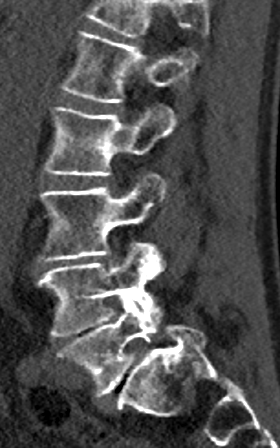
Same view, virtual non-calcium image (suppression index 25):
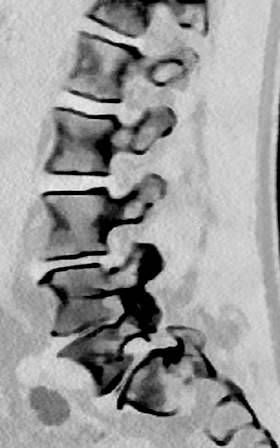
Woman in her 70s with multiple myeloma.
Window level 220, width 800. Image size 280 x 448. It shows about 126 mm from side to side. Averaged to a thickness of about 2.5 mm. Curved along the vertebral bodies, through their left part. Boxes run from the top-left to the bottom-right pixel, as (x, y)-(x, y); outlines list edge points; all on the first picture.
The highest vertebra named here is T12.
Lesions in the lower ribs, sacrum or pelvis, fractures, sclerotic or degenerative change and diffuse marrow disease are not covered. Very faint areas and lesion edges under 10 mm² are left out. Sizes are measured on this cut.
Top picture: sagittal reconstruction of a spine CT, standard (polyenergetic) image; low-dose technique without contrast.
The image shows T12 to L5.
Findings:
Focal lytic lesion, 11 x 5 mm, at (103, 54)-(114, 76). 5 x 3 mm focal lytic lesion, at (110, 342)-(116, 352).
Summary: two focal lytic lesions. The largest measures 11 x 5 mm.